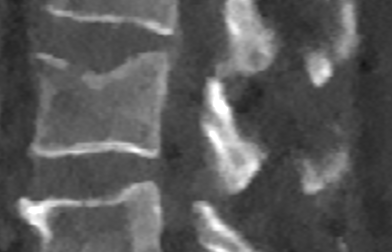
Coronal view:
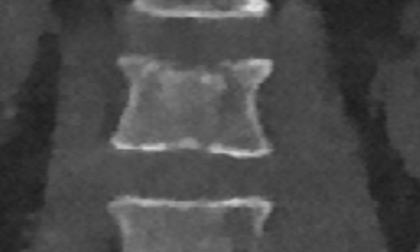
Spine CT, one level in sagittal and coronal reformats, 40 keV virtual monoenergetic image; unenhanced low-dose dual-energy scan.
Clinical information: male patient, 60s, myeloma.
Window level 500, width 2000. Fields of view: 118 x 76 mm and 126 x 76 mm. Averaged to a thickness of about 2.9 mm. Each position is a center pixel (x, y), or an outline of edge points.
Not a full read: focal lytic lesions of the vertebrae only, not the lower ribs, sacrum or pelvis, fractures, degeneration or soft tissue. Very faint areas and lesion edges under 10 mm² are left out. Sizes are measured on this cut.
Region: lumbar spine.
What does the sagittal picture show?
Focal lytic lesion, partly visible, at center (75, 6). 12 by 9 mm focal lytic lesion, at center (69, 94). Focal lytic lesion, 23 by 9 mm, at center (89, 219).
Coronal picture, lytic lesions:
Focal lytic lesion, 12 by 8 mm, at center (232, 94). Focal lytic lesion, partly visible, outline (236, 207) (251, 207) (262, 211) (252, 220) (251, 231) (255, 239) (247, 251) (231, 251) (234, 245) (229, 237) (215, 236) (210, 231) (202, 229) (218, 226) (224, 221) (225, 213).
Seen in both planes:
The lesion at center (69, 94) (sagittal) is the one at center (232, 94) (coronal): 10 mm front to back, 9 mm side to side, 11 mm tall.